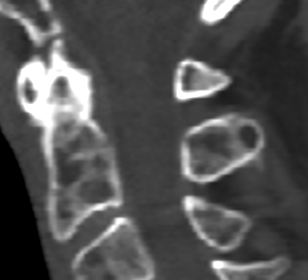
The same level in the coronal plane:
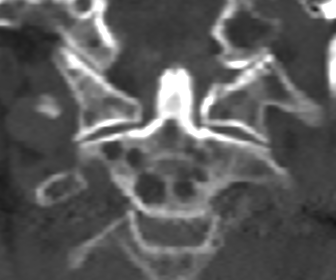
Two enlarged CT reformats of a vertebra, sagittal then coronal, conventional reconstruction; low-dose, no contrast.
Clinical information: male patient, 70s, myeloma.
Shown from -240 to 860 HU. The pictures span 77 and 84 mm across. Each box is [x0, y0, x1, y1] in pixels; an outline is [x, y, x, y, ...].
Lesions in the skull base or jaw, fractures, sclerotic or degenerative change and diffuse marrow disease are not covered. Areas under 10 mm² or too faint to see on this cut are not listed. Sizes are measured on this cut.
Cervical spine.
Centered on C2. Also in view: C1, C3 and C4.
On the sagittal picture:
10 by 7 mm osteolytic lesion, seen as 3 separate areas, of which the first was measured, [56, 149, 83, 188], [80, 179, 110, 202] and [57, 191, 67, 217]; about 0 HU inside. Osteolytic lesion, 5 by 4 mm, at [84, 249, 102, 265].
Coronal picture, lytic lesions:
15 by 7 mm osteolytic lesion, seen as 3 separate areas, of which the first was measured, outline [133, 148, 145, 157, 146, 171, 164, 183, 164, 199, 160, 202, 144, 202, 139, 197, 135, 187, 140, 173, 126, 158], outline [187, 146, 207, 154, 207, 162, 198, 166, 207, 179, 193, 180, 195, 194, 184, 200, 174, 192, 173, 187, 178, 168, 195, 164, 185, 150] and [103, 141, 122, 159]; about 10 HU inside.